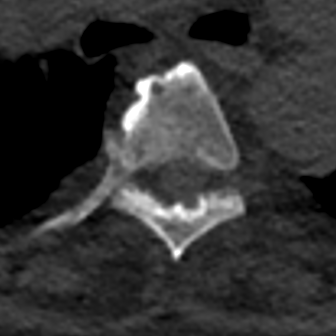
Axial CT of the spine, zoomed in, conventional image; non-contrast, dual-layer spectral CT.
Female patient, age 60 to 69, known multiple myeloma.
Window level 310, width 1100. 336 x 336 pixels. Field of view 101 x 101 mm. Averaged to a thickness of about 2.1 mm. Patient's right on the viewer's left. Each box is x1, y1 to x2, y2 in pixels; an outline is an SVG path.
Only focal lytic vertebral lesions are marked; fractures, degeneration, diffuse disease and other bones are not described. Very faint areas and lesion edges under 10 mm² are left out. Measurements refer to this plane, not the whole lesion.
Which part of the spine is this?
Thoracic spine.
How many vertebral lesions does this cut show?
One focal lytic lesion.
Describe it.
- 5 x 3 mm focal lytic lesion, at x1=132 y1=144 x2=144 y2=161.